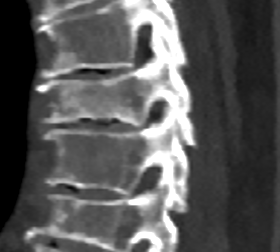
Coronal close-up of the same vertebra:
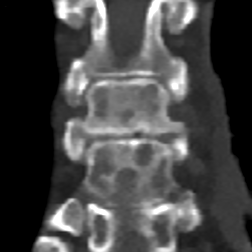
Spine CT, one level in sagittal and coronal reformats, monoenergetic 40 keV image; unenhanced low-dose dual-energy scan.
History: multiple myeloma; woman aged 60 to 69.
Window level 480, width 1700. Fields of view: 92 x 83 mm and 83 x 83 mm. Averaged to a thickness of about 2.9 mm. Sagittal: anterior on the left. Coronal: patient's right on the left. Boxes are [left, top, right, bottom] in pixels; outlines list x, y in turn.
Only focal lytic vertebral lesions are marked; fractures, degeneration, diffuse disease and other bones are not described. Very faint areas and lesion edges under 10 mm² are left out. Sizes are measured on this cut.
Region: thoracic spine.
Centered on T8. Also in view: T6, T7, T9 and T10.
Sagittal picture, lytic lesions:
Lytic lesion, 12 x 7 mm, outline [129, 78, 136, 80, 134, 89, 142, 97, 142, 107, 139, 111, 133, 110, 129, 105, 130, 101, 120, 96, 120, 88].
Lytic lesion, 6 x 4 mm, at [127, 151, 140, 164].
Lytic lesion, 14 x 8 mm, outline [127, 207, 135, 207, 138, 210, 137, 214, 142, 217, 142, 222, 134, 226, 123, 246, 116, 246, 115, 237, 103, 235, 115, 232, 119, 226, 124, 225, 131, 218, 123, 214].
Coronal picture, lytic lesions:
- Lytic lesion, 11 x 5 mm, outline [101, 87, 107, 88, 108, 98, 107, 115, 104, 119, 98, 119, 94, 114, 96, 107, 93, 94].
- Lytic lesion, 10 x 8 mm, outline [99, 160, 107, 161, 113, 168, 102, 173, 98, 179, 100, 182, 107, 183, 106, 190, 92, 185, 88, 179, 94, 169, 94, 163].
- Lytic lesion, 8 x 5 mm, at [135, 144, 151, 165].
- Lytic lesion, 9 x 5 mm, at [152, 160, 168, 186].
- Lytic lesion, 9 x 4 mm, at [95, 216, 107, 241].
- Lytic lesion, 8 x 4 mm, at [152, 223, 167, 243].
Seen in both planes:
The lesion at [120, 78, 142, 111] (sagittal) is the one at [93, 87, 108, 119] (coronal): 7 mm front to back, 5 mm side to side, 11 mm tall.
Sagittal [127, 151, 140, 164] matches coronal [88, 160, 113, 190]; AP 4 mm, transverse 8 mm, craniocaudal 10 mm.
Sagittal [103, 207, 142, 246] matches coronal [95, 216, 107, 241]; AP 13 mm, transverse 4 mm, craniocaudal 13 mm.